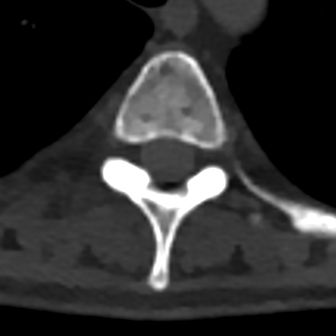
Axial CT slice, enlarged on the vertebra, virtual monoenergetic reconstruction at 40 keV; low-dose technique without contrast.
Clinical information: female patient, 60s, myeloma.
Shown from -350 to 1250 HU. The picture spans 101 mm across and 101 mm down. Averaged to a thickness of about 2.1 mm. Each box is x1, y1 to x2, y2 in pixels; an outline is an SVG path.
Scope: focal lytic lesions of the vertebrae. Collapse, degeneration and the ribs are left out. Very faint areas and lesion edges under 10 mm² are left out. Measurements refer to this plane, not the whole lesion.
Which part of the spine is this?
Region: thoracic spine.
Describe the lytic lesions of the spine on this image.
No focal lytic lesion is marked on this image.